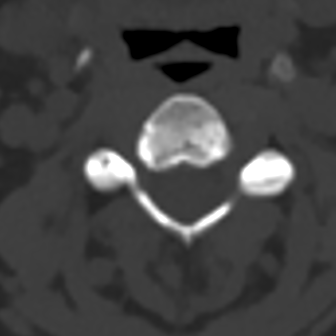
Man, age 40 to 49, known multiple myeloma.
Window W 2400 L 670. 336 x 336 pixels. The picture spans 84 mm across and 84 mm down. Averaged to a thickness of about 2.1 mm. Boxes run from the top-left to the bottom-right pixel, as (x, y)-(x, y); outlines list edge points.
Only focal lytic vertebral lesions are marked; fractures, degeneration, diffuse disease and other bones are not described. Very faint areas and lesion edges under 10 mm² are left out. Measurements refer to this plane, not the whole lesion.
Axial CT slice, enlarged on the vertebra, 40 keV virtual monoenergetic image; non-contrast, dual-layer spectral CT.
Region: cervical spine.
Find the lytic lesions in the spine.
No lytic lesion was outlined on this cut.